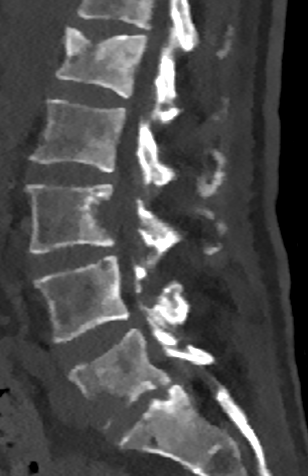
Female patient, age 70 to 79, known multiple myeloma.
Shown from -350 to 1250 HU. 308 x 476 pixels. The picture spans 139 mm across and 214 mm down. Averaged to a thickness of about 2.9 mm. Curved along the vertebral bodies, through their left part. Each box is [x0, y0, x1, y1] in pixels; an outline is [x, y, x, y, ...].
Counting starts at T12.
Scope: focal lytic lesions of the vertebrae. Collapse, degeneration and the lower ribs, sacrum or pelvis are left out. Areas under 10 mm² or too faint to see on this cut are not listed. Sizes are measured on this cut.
Sagittal reconstruction of a spine CT, virtual monoenergetic reconstruction at 40 keV; unenhanced low-dose dual-energy scan.
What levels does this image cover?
The image shows T12 to L5.
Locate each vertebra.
T12: [78, 0, 228, 53]
L1: [56, 28, 179, 121]
L2: [31, 99, 222, 195]
L3: [28, 183, 213, 264]
L4: [34, 256, 187, 342]
L5: [69, 320, 213, 404]
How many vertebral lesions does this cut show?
Three focal lytic lesions.
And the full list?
- Focal lytic lesion, 6 x 4 mm, at [59, 310, 68, 323].
- Focal lytic lesion, 14 x 4 mm, at [94, 391, 124, 400].
- Focal lytic lesion, 7 x 5 mm, at [118, 362, 131, 372].